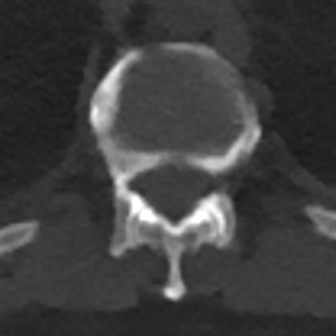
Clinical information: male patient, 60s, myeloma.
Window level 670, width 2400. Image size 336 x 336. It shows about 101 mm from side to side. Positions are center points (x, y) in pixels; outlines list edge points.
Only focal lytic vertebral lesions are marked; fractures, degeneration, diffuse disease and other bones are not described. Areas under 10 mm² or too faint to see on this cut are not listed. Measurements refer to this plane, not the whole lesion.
Axial CT of the spine, zoomed in, virtual monoenergetic reconstruction at 40 keV; low-dose, no contrast.
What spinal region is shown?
The slice lies in the thoracic and lumbar spine.
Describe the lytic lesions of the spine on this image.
No lytic lesion is recorded on this cut.